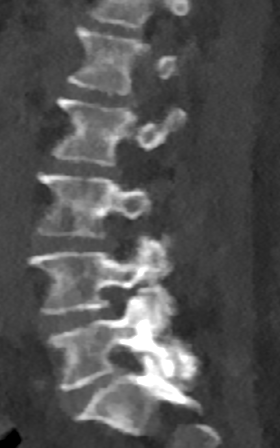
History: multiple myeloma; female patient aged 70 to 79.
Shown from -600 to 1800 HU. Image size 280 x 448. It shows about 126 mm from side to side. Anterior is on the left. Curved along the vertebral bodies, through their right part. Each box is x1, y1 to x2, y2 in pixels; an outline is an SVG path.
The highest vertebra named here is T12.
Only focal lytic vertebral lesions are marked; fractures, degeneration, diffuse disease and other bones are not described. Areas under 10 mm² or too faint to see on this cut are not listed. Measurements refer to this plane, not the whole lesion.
Spine CT, sagittal reformat, virtual monoenergetic reconstruction at 40 keV; unenhanced low-dose dual-energy scan.
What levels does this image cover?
Levels shown: T12 to L5.
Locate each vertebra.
T12: x1=92 y1=0 x2=189 y2=26
L1: x1=68 y1=28 x2=174 y2=93
L2: x1=53 y1=99 x2=184 y2=164
L3: x1=38 y1=174 x2=148 y2=236
L4: x1=29 y1=236 x2=172 y2=325
L5: x1=47 y1=296 x2=193 y2=389
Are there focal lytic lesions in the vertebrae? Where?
- 11 x 6 mm lytic lesion, at x1=60 y1=208 x2=74 y2=231.